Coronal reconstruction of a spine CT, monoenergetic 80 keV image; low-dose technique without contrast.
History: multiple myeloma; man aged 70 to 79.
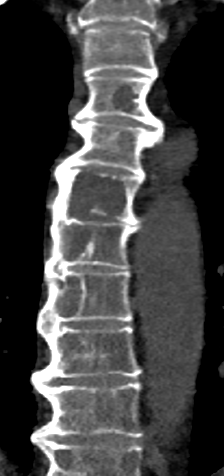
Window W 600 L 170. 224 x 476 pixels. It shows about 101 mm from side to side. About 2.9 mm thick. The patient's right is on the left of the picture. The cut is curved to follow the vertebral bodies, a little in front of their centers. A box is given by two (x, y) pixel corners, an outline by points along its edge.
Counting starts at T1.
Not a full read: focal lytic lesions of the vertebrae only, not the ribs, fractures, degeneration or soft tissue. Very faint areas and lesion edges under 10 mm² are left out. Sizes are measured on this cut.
Vertebrae in view: T1 to T10.
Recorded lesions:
[{"label": "lytic lesion", "size": "1.4 x 1.1 cm", "location": "(113, 84)-(138, 112)"},
{"label": "lytic lesion", "size": "1.6 x 1.2 cm", "location": "outline (121, 130) (131, 133) (133, 137) (132, 143) (134, 151) (131, 164) (128, 164) (126, 161) (114, 161) (107, 158) (107, 156) (118, 154) (121, 151) (121, 148) (117, 144)"},
{"label": "lytic lesion", "size": "2.8 x 1.7 cm", "location": "outline (81, 174) (96, 174) (100, 177) (120, 180) (125, 194) (122, 210) (106, 212) (95, 207) (89, 212) (70, 212) (72, 188)"},
{"label": "lytic lesion", "size": "1.7 x 0.9 cm", "location": "(67, 225)-(90, 260)"},
{"label": "lytic lesion", "size": "1.8 x 1.0 cm", "location": "outline (70, 276) (74, 276) (74, 279) (79, 281) (77, 286) (81, 292) (77, 301) (76, 311) (71, 315) (65, 315) (63, 310) (56, 305) (57, 303) (61, 305) (69, 304) (69, 298) (65, 293) (72, 287) (65, 281)"},
{"label": "lytic lesion", "size": "0.4 x 0.3 cm", "location": "(106, 298)-(114, 305)"},
{"label": "lytic lesion", "size": "1.0 x 0.8 cm", "location": "(112, 353)-(132, 371)"},
{"label": "lytic lesion", "size": "1.0 x 0.8 cm", "location": "(54, 450)-(73, 469)"},
{"label": "lytic lesion", "size": "partly shown", "location": "(122, 453)-(136, 475)"}]